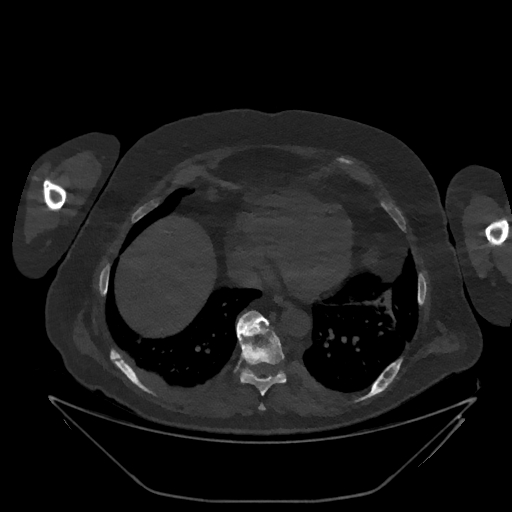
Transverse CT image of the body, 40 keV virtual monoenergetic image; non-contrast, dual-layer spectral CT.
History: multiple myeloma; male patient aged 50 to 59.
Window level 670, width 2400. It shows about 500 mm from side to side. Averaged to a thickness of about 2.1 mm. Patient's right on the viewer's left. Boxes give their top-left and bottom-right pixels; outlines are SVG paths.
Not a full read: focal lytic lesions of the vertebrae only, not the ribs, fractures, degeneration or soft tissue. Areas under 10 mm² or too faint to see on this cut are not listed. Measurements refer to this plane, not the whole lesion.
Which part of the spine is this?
The slice lies in the thoracic spine.
The vertebra's cross-section is at x1=239 y1=311 x2=286 y2=395.
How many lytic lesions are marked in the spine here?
No lytic lesion was outlined on this cut.